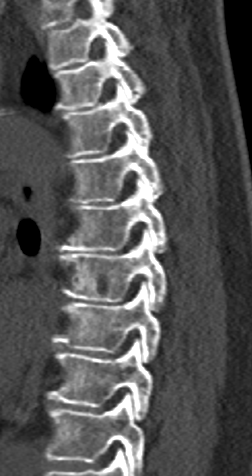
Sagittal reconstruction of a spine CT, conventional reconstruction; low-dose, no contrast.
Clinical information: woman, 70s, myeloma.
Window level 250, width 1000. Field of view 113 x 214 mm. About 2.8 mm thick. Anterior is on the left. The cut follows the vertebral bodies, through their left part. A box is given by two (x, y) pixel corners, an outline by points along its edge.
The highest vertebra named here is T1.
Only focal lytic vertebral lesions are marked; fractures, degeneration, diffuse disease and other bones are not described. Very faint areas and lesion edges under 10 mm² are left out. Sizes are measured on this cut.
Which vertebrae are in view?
Levels shown: T1 to T11.
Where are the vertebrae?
T1: (41, 0)-(112, 26); T2: (48, 3)-(130, 68); T3: (56, 46)-(145, 109); T4: (64, 86)-(151, 156); T5: (72, 132)-(162, 203); T6: (60, 180)-(166, 251); T7: (62, 231)-(166, 309); T8: (54, 283)-(160, 361); T9: (50, 341)-(152, 419); T10: (45, 394)-(143, 475); T11: (45, 450)-(129, 475)
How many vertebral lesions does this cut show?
Two lytic lesions.
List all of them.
Lytic lesion, 6 x 3 mm, at (69, 80)-(75, 93).
Lytic lesion, 10 x 4 mm, at (97, 274)-(106, 294).